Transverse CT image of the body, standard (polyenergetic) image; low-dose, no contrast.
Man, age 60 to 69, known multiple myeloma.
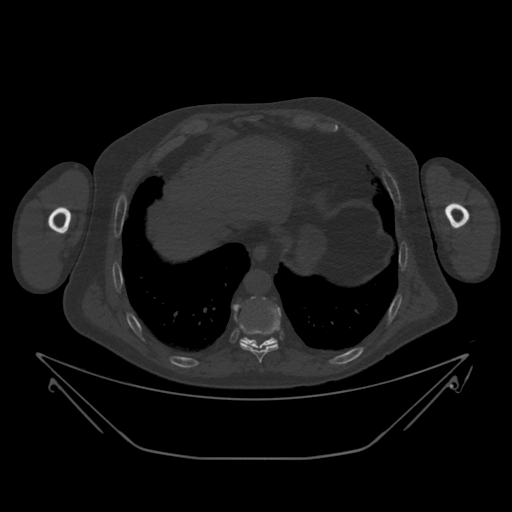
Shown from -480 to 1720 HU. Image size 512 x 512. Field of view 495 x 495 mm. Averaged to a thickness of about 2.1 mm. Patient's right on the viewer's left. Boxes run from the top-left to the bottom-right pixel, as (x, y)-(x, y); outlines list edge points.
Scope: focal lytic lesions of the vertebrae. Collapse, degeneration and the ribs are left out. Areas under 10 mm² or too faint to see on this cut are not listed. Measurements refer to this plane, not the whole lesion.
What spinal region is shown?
Thoracic spine.
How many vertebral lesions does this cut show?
No lytic lesion is recorded on this cut.